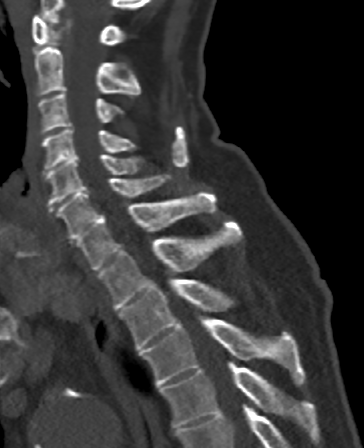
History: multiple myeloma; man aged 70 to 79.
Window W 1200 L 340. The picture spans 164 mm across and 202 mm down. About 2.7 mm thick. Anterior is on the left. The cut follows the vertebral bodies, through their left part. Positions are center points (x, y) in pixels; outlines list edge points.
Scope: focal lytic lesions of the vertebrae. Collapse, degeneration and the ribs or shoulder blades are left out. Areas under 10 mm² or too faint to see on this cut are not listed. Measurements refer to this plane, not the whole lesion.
Spine CT, sagittal reformat, conventional reconstruction; low-dose technique without contrast.
Levels shown: C1 to T5.
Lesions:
- 6 mm focal lytic lesion, at center (61, 181).
- 7 mm focal lytic lesion, at center (191, 400).
- Partly shown focal lytic lesion, at center (202, 438).